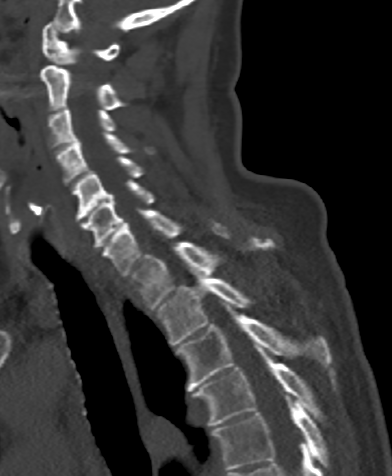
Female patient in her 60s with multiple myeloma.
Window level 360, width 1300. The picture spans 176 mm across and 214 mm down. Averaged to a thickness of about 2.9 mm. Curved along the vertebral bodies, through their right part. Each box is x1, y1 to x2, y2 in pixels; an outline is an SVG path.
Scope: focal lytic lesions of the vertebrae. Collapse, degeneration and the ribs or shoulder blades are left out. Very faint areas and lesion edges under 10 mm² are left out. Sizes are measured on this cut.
Spine CT, sagittal reformat, standard (polyenergetic) image; low-dose, no contrast.
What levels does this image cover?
Levels shown: C1 to T6.
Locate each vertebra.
C1: x1=43 y1=23 x2=118 y2=63
C2: x1=41 y1=64 x2=122 y2=109
C3: x1=47 y1=109 x2=113 y2=143
C4: x1=56 y1=134 x2=150 y2=180
C5: x1=73 y1=157 x2=142 y2=218
C6: x1=82 y1=182 x2=155 y2=247
C7: x1=102 y1=210 x2=226 y2=275
T1: x1=132 y1=239 x2=272 y2=308
T2: x1=156 y1=272 x2=249 y2=345
T3: x1=175 y1=310 x2=330 y2=389
T4: x1=195 y1=346 x2=317 y2=425
T5: x1=212 y1=403 x2=328 y2=468
T6: x1=227 y1=444 x2=322 y2=475
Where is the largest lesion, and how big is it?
1.4 x 1.0 cm focal lytic lesion, outline M211 334L215 337L218 357L211 364H204L201 361L195 344L201 343L206 338H210L212 336Z.
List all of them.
0.7 x 0.5 cm focal lytic lesion, at x1=97 y1=210 x2=109 y2=222.
1.4 x 1.0 cm focal lytic lesion, outline M211 334L215 337L218 357L211 364H204L201 361L195 344L201 343L206 338H210L212 336Z.
0.6 x 0.4 cm focal lytic lesion, at x1=256 y1=432 x2=265 y2=444.